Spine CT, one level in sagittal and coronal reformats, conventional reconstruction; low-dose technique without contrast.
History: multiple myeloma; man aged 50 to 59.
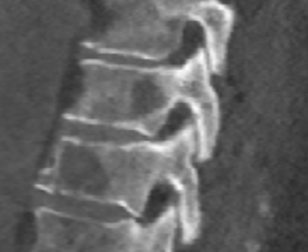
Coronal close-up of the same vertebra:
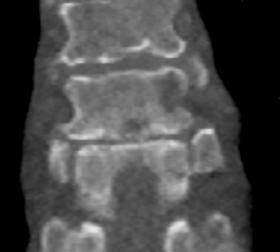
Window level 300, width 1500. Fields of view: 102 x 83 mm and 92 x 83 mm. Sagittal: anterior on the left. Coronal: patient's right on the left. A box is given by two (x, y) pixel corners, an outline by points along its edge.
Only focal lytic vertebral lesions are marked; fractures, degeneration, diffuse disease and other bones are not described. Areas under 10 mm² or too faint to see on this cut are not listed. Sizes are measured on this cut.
Thoracic spine.
Centered on T9. Neighbors in view: T8, T10 and T11.
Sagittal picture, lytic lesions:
14 x 9 mm focal lytic lesion, at (130, 76)-(158, 115).
20 x 14 mm focal lytic lesion, at (59, 145)-(108, 194).
6 x 5 mm focal lytic lesion, at (62, 219)-(78, 235).
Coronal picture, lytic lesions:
- 13 x 7 mm focal lytic lesion, in 2 parts (size of the first), (159, 73)-(181, 113) and (123, 120)-(145, 132).